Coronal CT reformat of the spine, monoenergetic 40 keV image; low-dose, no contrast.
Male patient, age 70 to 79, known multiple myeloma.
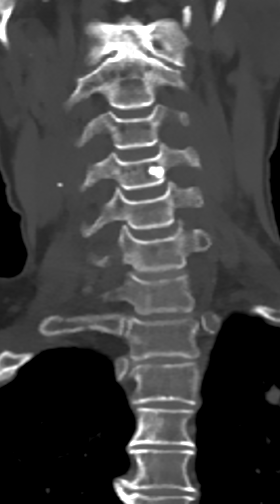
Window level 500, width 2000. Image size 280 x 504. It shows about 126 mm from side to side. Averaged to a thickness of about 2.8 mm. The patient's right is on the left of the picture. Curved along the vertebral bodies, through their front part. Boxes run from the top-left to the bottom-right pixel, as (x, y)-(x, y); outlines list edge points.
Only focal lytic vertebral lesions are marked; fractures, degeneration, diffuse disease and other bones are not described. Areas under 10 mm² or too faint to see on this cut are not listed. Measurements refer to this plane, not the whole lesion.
The image shows C1 to T5.
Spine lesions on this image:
Focal lytic lesion, 5 x 3 mm, at (105, 72)-(115, 80). 11 x 3 mm focal lytic lesion, in 2 parts (size of the first), (118, 79)-(142, 85) and (120, 66)-(135, 76).
Summary: two focal lytic lesions. Largest: 11 x 3 mm.